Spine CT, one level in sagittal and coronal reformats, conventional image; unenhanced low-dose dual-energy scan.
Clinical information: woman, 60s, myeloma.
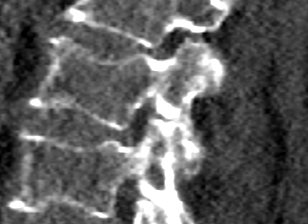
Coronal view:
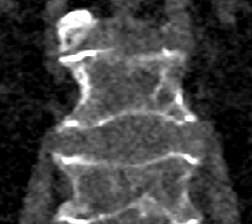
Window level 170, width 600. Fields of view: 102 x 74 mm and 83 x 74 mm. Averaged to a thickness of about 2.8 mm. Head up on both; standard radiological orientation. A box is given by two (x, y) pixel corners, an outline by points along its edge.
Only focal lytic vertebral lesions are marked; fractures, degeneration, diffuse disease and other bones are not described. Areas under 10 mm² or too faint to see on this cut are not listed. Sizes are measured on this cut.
The pictures show the thoracic and lumbar spine.
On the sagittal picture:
- 13 mm osteolytic lesion, outline (94, 169) (107, 176) (98, 181) (92, 196) (84, 199) (74, 197) (73, 194) (80, 187) (91, 181) (88, 175).
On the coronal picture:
- 5 mm osteolytic lesion, at (158, 91)-(170, 104).